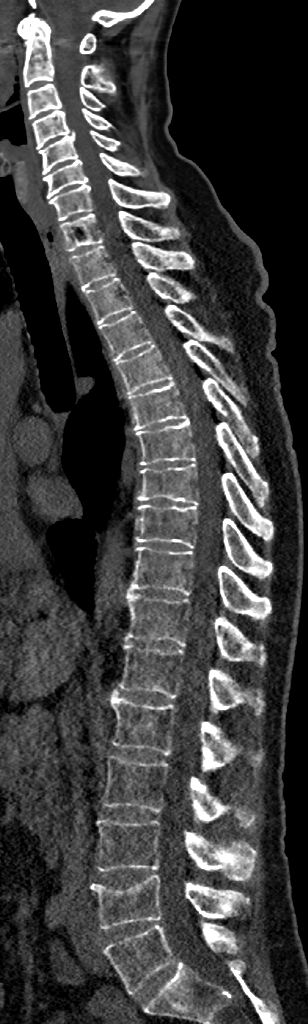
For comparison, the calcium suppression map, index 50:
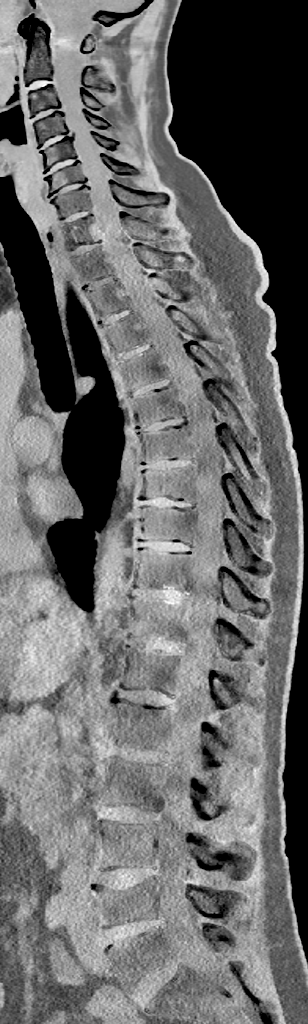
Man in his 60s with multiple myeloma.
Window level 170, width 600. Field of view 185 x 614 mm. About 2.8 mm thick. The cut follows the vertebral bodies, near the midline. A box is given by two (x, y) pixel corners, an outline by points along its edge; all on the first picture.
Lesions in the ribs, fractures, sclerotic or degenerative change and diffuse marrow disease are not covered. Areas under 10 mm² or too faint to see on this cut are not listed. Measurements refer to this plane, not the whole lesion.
First image: sagittal reconstruction of a spine CT, conventional reconstruction; low-dose, no contrast.
Levels shown: C1 to L5.
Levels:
C1: (17, 14)-(96, 53)
C2: (23, 18)-(115, 93)
C3: (28, 83)-(104, 118)
C4: (33, 108)-(112, 148)
C5: (39, 131)-(120, 174)
C6: (43, 154)-(145, 198)
C7: (49, 179)-(169, 220)
T1: (60, 212)-(178, 251)
T2: (71, 242)-(193, 289)
T3: (86, 272)-(189, 323)
T4: (99, 305)-(231, 359)
T5: (116, 341)-(246, 404)
T6: (129, 378)-(258, 456)
T7: (137, 421)-(268, 505)
T8: (138, 464)-(272, 539)
T9: (136, 506)-(271, 577)
T10: (129, 548)-(269, 618)
T11: (126, 593)-(264, 664)
T12: (119, 645)-(263, 713)
L1: (110, 691)-(231, 770)
L2: (104, 756)-(254, 825)
L3: (97, 820)-(255, 878)
L4: (91, 876)-(249, 928)
L5: (104, 923)-(236, 994)
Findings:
Osteolytic lesion, 10 x 7 mm, at (53, 175)-(66, 187). Osteolytic lesion, 11 x 8 mm, at (69, 227)-(85, 240). 7 x 4 mm osteolytic lesion, at (160, 717)-(169, 723). Osteolytic lesion, 18 x 12 mm, outline (148, 890) (153, 892) (152, 897) (154, 899) (150, 903) (151, 904) (149, 907) (144, 910) (144, 912) (148, 913) (148, 915) (132, 911) (130, 909) (131, 908) (134, 908) (136, 910) (137, 909) (137, 903) (140, 897) (139, 895) (145, 893). 13 x 8 mm osteolytic lesion, at (147, 941)-(165, 955).
Summary: five osteolytic lesions. Largest: 18 x 12 mm.